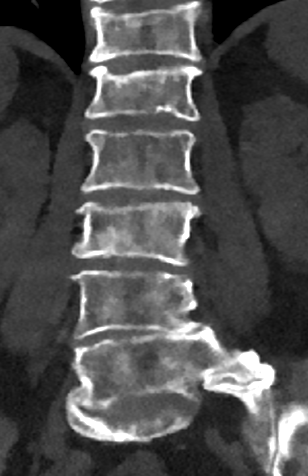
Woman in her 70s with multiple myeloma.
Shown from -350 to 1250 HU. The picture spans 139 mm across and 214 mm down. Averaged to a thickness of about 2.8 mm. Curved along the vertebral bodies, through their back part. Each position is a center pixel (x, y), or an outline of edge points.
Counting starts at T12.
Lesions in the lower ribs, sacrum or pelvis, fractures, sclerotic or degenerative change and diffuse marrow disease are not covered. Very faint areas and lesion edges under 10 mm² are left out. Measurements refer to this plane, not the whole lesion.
Spine CT, coronal reformat, 40 keV virtual monoenergetic image; unenhanced low-dose dual-energy scan.
The image shows T12 to L5.
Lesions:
- 16 x 5 mm focal osteolytic lesion, at center (144, 152).
- 6 x 4 mm focal osteolytic lesion, at center (159, 172).
- 9 x 6 mm focal osteolytic lesion, at center (97, 223).
- 10 x 6 mm focal osteolytic lesion, in 2 parts (size of the first), center (134, 316) and center (138, 285).
- 13 x 10 mm focal osteolytic lesion, at center (146, 358).